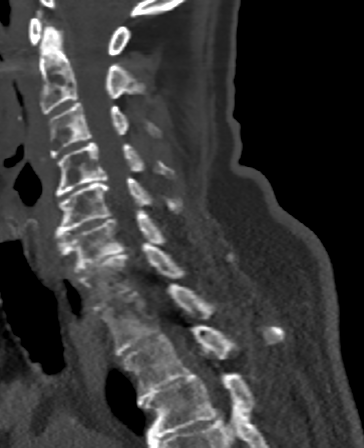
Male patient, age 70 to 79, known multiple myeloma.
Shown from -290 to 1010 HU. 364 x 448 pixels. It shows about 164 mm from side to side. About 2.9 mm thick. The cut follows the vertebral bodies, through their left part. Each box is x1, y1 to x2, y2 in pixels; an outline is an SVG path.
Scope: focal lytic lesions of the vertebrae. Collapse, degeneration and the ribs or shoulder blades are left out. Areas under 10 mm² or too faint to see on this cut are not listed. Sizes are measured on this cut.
Spine CT, sagittal reformat, conventional reconstruction; non-contrast, dual-layer spectral CT.
Levels shown: C1 to T4.
Spine lesions on this image:
10 x 6 mm focal lytic lesion, at x1=48 y1=67 x2=64 y2=84. Focal lytic lesion, 11 x 6 mm, at x1=53 y1=129 x2=69 y2=149. Focal lytic lesion, 16 x 12 mm, outline M84 152H86V155L90 160H94L99 164L95 169L90 171L87 169L84 162L81 163L78 166V181L72 184L68 180V171L72 166L70 157Z. 14 x 8 mm focal lytic lesion, at x1=74 y1=191 x2=93 y2=219. 12 x 5 mm focal lytic lesion, at x1=113 y1=303 x2=134 y2=318. Focal lytic lesion, 7 x 4 mm, at x1=179 y1=384 x2=188 y2=398. Focal lytic lesion, partly visible, at x1=179 y1=439 x2=186 y2=447.
In all, seven focal lytic lesions on this image.